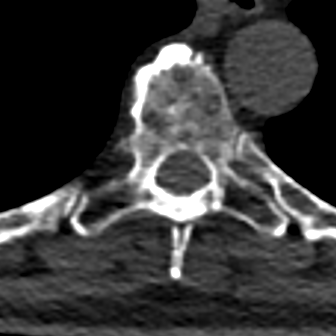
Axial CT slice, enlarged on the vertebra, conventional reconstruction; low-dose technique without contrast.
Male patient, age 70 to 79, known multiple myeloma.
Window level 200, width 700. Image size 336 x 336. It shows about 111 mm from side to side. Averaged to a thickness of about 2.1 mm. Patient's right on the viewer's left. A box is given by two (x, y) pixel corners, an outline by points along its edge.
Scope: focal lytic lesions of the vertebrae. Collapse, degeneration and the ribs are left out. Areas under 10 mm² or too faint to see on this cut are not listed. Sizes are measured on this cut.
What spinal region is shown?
The slice lies in the thoracic spine.
The slice cuts parts of T5 and T6.
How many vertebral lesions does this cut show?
Three focal lytic lesions.
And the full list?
Focal lytic lesion, 9 mm, outline (146, 111) (154, 111) (164, 118) (167, 127) (161, 133) (157, 133) (154, 128) (149, 128) (142, 121) (142, 115).
Focal lytic lesion, 5 mm, at (151, 144)-(158, 157).
Focal lytic lesion, 8 mm, at (205, 93)-(220, 116).